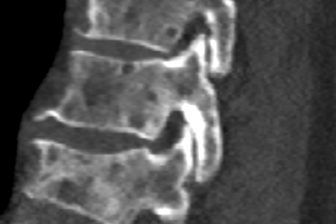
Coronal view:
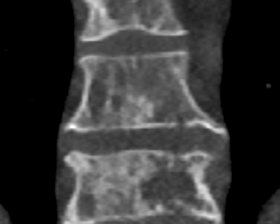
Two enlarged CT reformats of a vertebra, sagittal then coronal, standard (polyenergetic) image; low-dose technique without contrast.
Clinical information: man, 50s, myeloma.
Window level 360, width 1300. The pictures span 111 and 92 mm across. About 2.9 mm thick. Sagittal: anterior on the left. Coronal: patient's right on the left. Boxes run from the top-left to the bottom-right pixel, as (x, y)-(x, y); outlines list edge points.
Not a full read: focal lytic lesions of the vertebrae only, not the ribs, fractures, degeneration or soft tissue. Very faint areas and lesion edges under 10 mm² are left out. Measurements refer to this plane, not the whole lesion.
Region: thoracic spine.
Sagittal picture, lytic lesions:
Osteolytic lesion, 6 mm, at (78, 15)-(88, 31). 10 mm osteolytic lesion, at (125, 7)-(138, 36). 16 mm osteolytic lesion, at (82, 62)-(115, 107); mean about 60 HU. 5 mm osteolytic lesion, at (131, 115)-(142, 127). 12 mm osteolytic lesion, at (57, 178)-(91, 204); mean about 80 HU. Osteolytic lesion, 14 mm, outline (158, 175) (174, 176) (170, 191) (177, 196) (175, 200) (165, 199) (151, 184) (137, 185) (140, 182) (151, 183); mean about 110 HU.
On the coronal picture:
Osteolytic lesion, 20 mm, at (88, 63)-(108, 122); mean about 50 HU. Osteolytic lesion, 7 mm, seen as 2 separate areas, of which the first was measured, (115, 68)-(126, 87) and (112, 96)-(121, 107). Osteolytic lesion, 13 mm, outline (173, 101) (179, 103) (176, 107) (177, 112) (192, 112) (193, 116) (179, 123) (177, 112) (172, 111) (169, 119) (162, 122) (155, 121) (157, 110) (160, 107) (169, 106); mean about 70 HU. 8 mm osteolytic lesion, at (79, 194)-(94, 216). 20 mm osteolytic lesion, at (141, 160)-(199, 204); mean about 40 HU.
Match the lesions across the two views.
Sagittal (82, 62)-(115, 107) matches coronal (88, 63)-(108, 122); AP 11 mm, transverse 7 mm, craniocaudal 20 mm.
The lesion at (57, 178)-(91, 204) (sagittal) is the one at (79, 194)-(94, 216) (coronal): 11 mm front to back, 5 mm side to side, 9 mm tall.